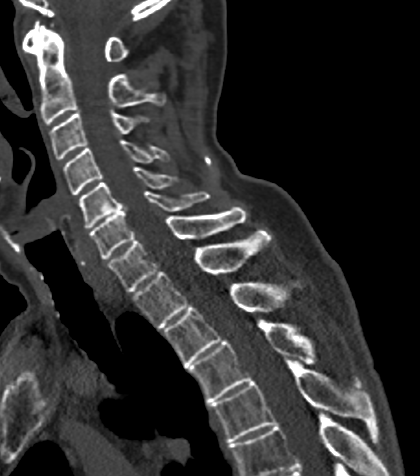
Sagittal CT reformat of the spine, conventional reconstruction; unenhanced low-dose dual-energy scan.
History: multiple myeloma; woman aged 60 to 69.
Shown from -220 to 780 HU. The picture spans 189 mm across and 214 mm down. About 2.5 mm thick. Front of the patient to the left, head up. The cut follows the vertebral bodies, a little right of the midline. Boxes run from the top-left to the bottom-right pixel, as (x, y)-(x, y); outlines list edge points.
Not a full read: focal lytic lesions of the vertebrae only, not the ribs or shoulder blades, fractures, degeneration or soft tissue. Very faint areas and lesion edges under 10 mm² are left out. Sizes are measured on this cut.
Vertebrae in view: C1 to T5.
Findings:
7 x 5 mm lytic lesion, at (47, 79)-(58, 93).
5 x 4 mm lytic lesion, at (177, 327)-(185, 336).
8 x 4 mm lytic lesion, at (192, 319)-(206, 331).
17 x 6 mm lytic lesion, outline (275, 332) (280, 332) (287, 341) (299, 348) (303, 353) (289, 352) (277, 346) (271, 338) (271, 335).
6 x 3 mm lytic lesion, at (223, 405)-(230, 417).
10 x 6 mm lytic lesion, at (252, 460)-(274, 473).
6 x 3 mm lytic lesion, at (275, 433)-(281, 446).